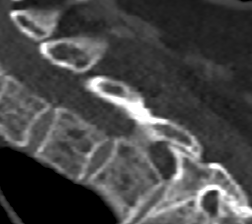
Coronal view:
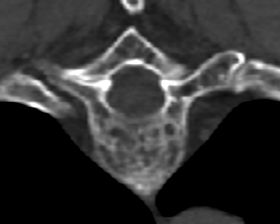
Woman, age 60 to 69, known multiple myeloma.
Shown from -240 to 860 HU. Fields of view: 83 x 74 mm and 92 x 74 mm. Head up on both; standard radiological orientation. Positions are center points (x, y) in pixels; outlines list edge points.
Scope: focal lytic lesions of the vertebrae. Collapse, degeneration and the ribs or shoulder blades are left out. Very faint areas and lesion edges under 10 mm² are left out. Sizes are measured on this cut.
Two enlarged CT reformats of a vertebra, sagittal then coronal, conventional image; non-contrast, dual-layer spectral CT.
Region: cervical and thoracic spine.
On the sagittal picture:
Focal osteolytic lesion, 9 by 4 mm, seen as 2 separate areas, of which the first was measured, center (78, 140) and center (65, 147).
Focal osteolytic lesion, 11 by 6 mm, outline (121, 174) (127, 174) (131, 181) (128, 188) (122, 192) (123, 196) (130, 193) (134, 195) (134, 203) (131, 205) (115, 189) (115, 185) (121, 182).
Focal osteolytic lesion, 5 by 3 mm, at center (126, 151).
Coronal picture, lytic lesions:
- Focal osteolytic lesion, 8 by 4 mm, seen as 2 separate areas, of which the first was measured, center (119, 136) and center (109, 157).
- Focal osteolytic lesion, 6 by 5 mm, seen as 2 separate areas, of which the first was measured, center (146, 155) and center (172, 154).
- Focal osteolytic lesion, 7 by 4 mm, seen as 2 separate areas, of which the first was measured, center (175, 107) and center (188, 89).